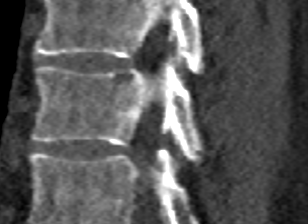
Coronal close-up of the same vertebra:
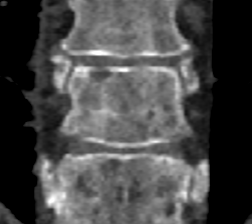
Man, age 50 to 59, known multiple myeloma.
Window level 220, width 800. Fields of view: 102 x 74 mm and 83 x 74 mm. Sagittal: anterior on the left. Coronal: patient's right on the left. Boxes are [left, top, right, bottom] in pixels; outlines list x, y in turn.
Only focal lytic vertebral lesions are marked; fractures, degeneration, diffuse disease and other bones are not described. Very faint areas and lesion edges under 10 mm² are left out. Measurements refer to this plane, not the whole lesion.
Two enlarged CT reformats of a vertebra, sagittal then coronal, conventional image; non-contrast, dual-layer spectral CT.
Thoracic spine.
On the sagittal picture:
Partly shown osteolytic lesion, at [77, 0, 91, 13]. Osteolytic lesion, 7 x 4 mm, at [113, 71, 132, 84]. Osteolytic lesion, 12 x 4 mm, at [42, 176, 55, 213].
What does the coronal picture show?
Osteolytic lesion, 6 x 4 mm, at [90, 69, 109, 81]. Osteolytic lesion, 7 x 4 mm, at [75, 176, 90, 193].
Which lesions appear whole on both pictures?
Sagittal [113, 71, 132, 84] matches coronal [90, 69, 109, 81]; AP 6 mm, transverse 6 mm, craniocaudal 4 mm.